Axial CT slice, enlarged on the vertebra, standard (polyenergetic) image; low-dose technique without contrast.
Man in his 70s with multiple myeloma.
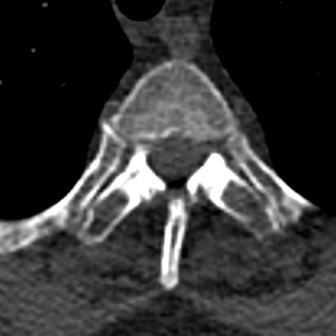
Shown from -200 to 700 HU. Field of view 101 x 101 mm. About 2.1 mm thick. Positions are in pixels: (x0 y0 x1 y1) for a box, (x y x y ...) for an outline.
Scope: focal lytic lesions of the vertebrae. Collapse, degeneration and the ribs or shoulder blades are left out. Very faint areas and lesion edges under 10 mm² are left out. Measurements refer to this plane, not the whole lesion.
The slice lies in the thoracic spine.
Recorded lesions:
No lytic lesion is recorded on this cut.